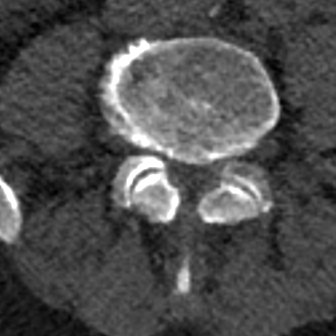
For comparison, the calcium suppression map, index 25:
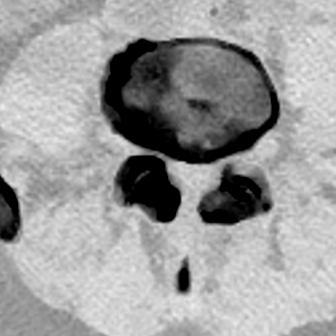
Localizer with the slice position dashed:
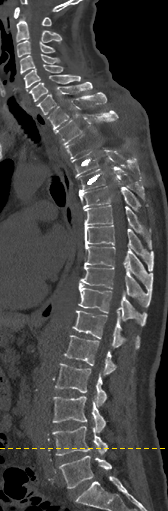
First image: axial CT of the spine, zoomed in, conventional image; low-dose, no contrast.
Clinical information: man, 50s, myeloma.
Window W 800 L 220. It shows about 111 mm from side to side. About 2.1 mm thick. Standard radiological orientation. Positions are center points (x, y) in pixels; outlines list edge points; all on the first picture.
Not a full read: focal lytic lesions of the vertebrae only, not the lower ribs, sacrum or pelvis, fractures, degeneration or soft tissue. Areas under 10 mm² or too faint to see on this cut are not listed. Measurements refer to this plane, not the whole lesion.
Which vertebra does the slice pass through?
The slice cuts parts of L4 and L5.
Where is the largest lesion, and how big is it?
No focal lytic lesion is marked on this image.